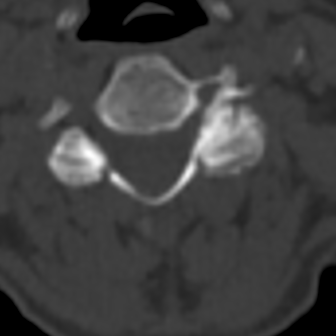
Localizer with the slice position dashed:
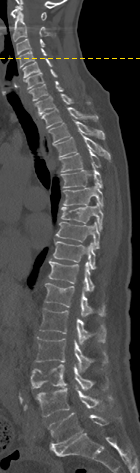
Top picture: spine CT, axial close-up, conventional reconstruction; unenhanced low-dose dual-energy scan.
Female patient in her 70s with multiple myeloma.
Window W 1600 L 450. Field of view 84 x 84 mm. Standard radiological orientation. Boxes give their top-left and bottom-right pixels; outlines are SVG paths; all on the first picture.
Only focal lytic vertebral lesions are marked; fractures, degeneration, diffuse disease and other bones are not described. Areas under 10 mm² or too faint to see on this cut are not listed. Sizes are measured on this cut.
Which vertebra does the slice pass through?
The slice cuts parts of C4 and C5.
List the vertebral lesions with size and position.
No lytic lesion was outlined on this cut.